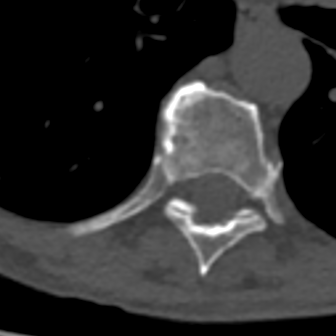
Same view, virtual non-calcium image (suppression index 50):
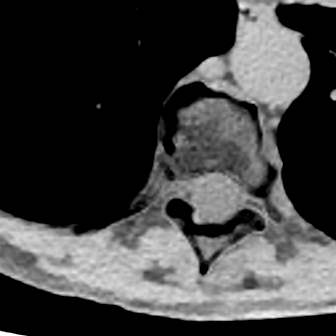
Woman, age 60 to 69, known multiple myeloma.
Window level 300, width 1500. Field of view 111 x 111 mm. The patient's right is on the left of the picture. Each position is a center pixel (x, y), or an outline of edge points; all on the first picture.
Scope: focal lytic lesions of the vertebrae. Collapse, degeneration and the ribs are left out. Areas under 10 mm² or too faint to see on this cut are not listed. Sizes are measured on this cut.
Top picture: axial CT of the spine, zoomed in, conventional image; non-contrast, dual-layer spectral CT.
Thoracic spine.
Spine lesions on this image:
No focal lytic lesion is marked on this image.